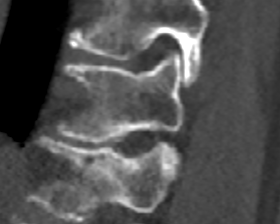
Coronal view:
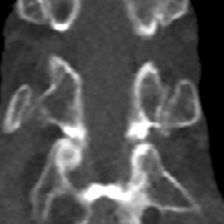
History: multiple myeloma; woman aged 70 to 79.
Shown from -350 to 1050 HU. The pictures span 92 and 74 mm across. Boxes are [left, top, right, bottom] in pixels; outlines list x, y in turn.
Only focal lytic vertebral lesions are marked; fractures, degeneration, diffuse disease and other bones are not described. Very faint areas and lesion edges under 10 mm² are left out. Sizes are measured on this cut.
Spine CT, one level in sagittal and coronal reformats, standard (polyenergetic) image; low-dose, no contrast.
Thoracic spine.
The pictures are centered on T11. Also in view: T10 and T12.
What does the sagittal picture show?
- 21 mm focal osteolytic lesion, at [130, 3, 193, 21].
- 16 mm focal osteolytic lesion, at [126, 93, 174, 123].
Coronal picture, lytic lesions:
- 6 mm focal osteolytic lesion, at [55, 2, 69, 18].
- 8 mm focal osteolytic lesion, at [45, 93, 66, 117].
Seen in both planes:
The lesion at [130, 3, 193, 21] (sagittal) is the one at [55, 2, 69, 18] (coronal): 21 mm front to back, 5 mm side to side, 6 mm tall.
The lesion at [126, 93, 174, 123] (sagittal) is the one at [45, 93, 66, 117] (coronal): 16 mm front to back, 7 mm side to side, 10 mm tall.